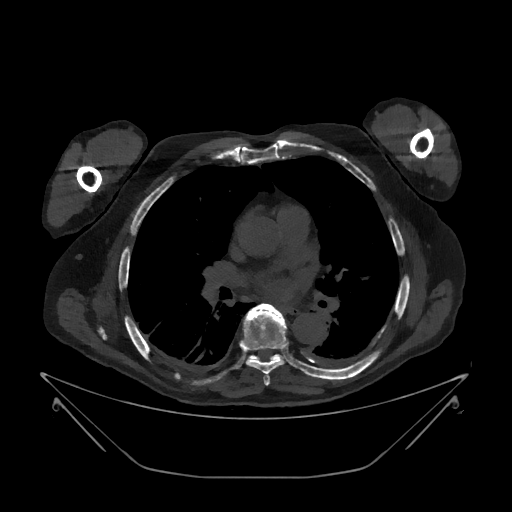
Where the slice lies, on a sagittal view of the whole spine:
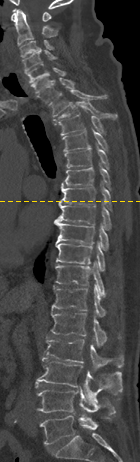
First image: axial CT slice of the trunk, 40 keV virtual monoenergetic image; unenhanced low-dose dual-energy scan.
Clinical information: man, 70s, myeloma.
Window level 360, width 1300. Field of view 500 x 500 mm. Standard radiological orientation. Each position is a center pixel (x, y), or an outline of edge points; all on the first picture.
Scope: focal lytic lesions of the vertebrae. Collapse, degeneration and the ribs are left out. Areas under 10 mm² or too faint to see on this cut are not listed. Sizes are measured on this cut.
Levels in the slice: T6, T7 and T8.
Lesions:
No lytic lesion was outlined on this cut.